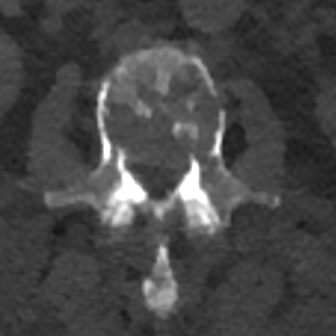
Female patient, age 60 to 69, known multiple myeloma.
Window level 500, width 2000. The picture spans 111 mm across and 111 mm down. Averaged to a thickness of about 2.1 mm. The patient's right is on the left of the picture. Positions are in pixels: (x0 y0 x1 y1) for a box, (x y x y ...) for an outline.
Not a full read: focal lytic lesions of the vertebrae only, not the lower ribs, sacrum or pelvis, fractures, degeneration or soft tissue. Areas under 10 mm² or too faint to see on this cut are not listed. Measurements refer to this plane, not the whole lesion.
Transverse CT image centered on the spine, virtual monoenergetic reconstruction at 40 keV; non-contrast, dual-layer spectral CT.
Lumbar spine.
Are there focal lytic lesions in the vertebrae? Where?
| Label | Size on this cut | Position |
|---|---|---|
| osteolytic lesion | 3.9 x 3.0 cm | outline (187 68 194 69 201 87 218 101 218 127 206 160 192 152 159 146 131 149 113 145 104 128 107 104 111 100 125 103 138 116 148 118 151 107 137 96 136 82 165 96 172 77 181 82 189 78) |